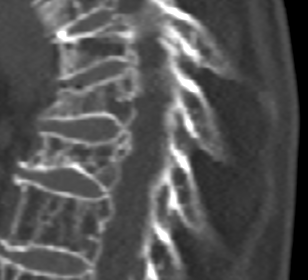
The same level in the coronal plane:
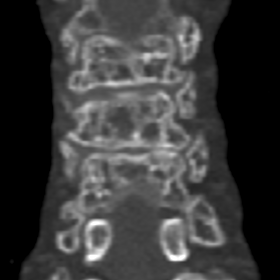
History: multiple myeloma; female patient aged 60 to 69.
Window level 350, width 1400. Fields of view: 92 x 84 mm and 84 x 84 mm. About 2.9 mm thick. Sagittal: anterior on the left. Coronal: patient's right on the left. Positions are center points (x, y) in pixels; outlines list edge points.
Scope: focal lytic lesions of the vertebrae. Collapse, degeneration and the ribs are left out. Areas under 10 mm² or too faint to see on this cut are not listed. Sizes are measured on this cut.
Two enlarged CT reformats of a vertebra, sagittal then coronal, standard (polyenergetic) image; non-contrast, dual-layer spectral CT.
Region: thoracic spine.
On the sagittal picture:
[{"label": "focal lytic lesion", "size": "13 by 5 mm", "location": "center (100, 46)", "density": "about -10 HU inside"},
{"label": "focal lytic lesion", "size": "11 by 6 mm", "location": "outline (109, 86) (114, 87) (116, 101) (130, 106) (127, 116) (122, 119) (110, 111) (106, 104) (106, 89)"},
{"label": "focal lytic lesion", "size": "5 by 3 mm", "location": "center (80, 151)"},
{"label": "focal lytic lesion", "size": "15 by 11 mm", "location": "seen as 3 separate areas, of which the first was measured, outline (69, 201) (73, 203) (72, 223) (66, 226) (61, 222) (56, 232) (60, 238) (65, 234) (70, 235) (77, 246) (72, 249) (67, 245) (43, 242) (41, 236) (53, 226) (54, 220) (63, 213), outline (30, 189) (39, 190) (47, 195) (36, 215) (30, 219) (33, 235) (28, 239) (20, 239) (18, 229) and center (89, 223)", "density": "about 10 HU inside"}]
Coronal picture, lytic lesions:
[{"label": "focal lytic lesion", "size": "6 by 4 mm", "location": "center (88, 21)"},
{"label": "focal lytic lesion", "size": "6 by 3 mm", "location": "center (153, 70)"},
{"label": "focal lytic lesion", "size": "10 by 6 mm", "location": "seen as 2 separate areas, of which the first was measured, center (120, 122) and center (150, 131)", "density": "about 30 HU inside"},
{"label": "focal lytic lesion", "size": "7 by 3 mm", "location": "center (132, 170)"},
{"label": "focal lytic lesion", "size": "5 by 3 mm", "location": "center (175, 191)"}]
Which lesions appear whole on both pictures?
Sagittal center (100, 46) matches coronal center (153, 70); AP 12 mm, transverse 6 mm, craniocaudal 5 mm.